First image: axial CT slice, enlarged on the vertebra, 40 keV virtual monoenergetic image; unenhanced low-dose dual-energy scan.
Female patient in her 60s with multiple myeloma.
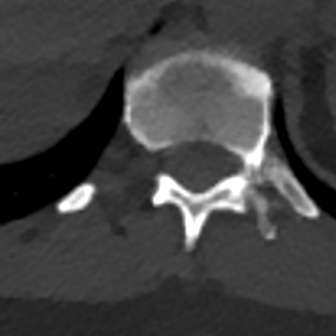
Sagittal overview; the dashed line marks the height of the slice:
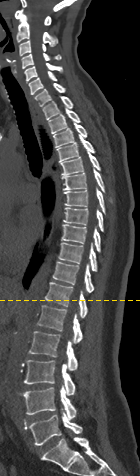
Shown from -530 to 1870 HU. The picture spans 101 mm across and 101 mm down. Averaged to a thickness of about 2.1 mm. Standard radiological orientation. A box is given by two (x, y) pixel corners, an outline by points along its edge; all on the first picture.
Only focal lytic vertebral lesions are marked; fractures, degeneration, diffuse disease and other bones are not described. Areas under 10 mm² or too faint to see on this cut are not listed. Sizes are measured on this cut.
This is T12.
T12 lies at (124, 54)-(276, 248).
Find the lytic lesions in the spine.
No focal lytic lesion is marked on this image.